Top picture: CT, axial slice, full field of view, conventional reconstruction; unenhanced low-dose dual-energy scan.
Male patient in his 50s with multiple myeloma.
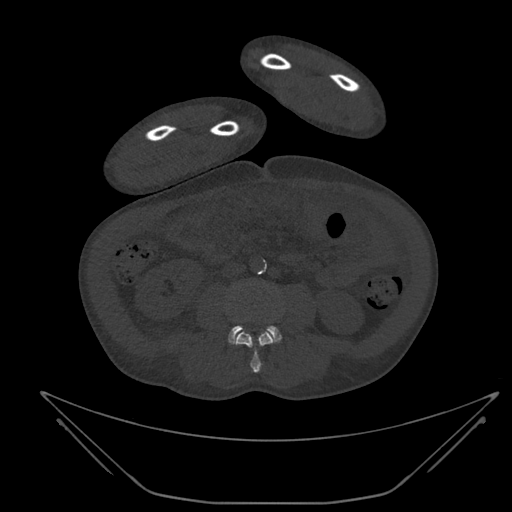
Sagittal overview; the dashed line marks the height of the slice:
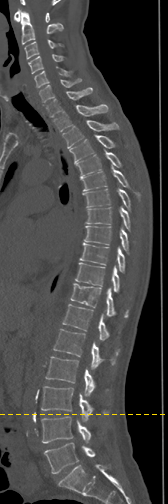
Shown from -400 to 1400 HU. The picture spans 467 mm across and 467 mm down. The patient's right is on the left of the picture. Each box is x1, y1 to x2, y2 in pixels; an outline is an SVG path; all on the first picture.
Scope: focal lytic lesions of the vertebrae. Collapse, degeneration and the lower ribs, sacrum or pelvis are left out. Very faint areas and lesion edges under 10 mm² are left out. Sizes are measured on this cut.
Levels in the slice: L3 and L4.
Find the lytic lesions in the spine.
No lytic lesion was outlined on this cut.